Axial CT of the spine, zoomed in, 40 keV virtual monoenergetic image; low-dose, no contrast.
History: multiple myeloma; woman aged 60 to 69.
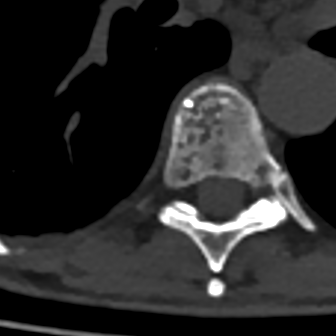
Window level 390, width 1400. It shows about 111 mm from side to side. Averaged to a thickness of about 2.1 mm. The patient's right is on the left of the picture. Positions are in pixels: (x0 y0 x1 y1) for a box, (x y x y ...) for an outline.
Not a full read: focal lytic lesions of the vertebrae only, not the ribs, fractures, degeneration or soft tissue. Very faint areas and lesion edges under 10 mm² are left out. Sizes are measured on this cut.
Region: thoracic spine.
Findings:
Focal lytic lesion, 10 by 6 mm, in 3 parts (size of the first), outline (188 119 195 122 203 119 209 125 210 136 203 144 199 143 199 137 204 132 204 128 185 126 184 123), (196 92 230 105) and (203 104 222 115). Focal lytic lesion, 6 by 4 mm, at (255 163 269 178).
Total: two focal lytic lesions. Largest: 10 by 6 mm.